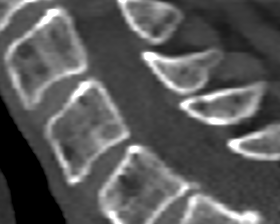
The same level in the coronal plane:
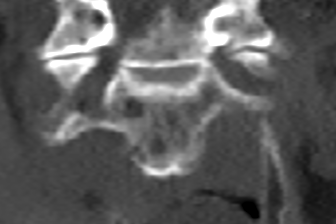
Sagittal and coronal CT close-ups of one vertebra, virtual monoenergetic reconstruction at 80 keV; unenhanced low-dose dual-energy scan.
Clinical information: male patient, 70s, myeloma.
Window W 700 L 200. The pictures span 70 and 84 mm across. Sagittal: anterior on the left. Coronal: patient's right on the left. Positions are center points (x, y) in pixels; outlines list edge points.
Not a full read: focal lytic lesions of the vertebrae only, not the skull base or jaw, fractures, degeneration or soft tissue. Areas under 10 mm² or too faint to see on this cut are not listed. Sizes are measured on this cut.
Region: cervical spine.
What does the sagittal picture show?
4 x 3 mm osteolytic lesion, at center (25, 49).
10 x 4 mm osteolytic lesion, at center (65, 140).
6 x 5 mm osteolytic lesion, at center (131, 185).
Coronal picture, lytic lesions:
6 x 5 mm osteolytic lesion, at center (132, 107).
4 x 3 mm osteolytic lesion, at center (157, 145).
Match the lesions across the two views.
The lesion at center (65, 140) (sagittal) is the one at center (157, 145) (coronal): 5 mm front to back, 3 mm side to side, 9 mm tall.